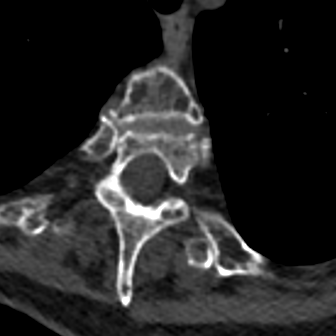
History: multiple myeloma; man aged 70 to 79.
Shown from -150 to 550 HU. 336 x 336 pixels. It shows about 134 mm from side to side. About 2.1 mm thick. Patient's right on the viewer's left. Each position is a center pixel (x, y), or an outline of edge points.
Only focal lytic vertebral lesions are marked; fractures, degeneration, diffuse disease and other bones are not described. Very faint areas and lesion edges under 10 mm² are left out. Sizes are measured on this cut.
Spine CT, axial close-up, standard (polyenergetic) image; low-dose, no contrast.
Region: thoracic spine.
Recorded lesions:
[{"label": "osteolytic lesion", "size": "10 x 6 mm", "location": "center (139, 93)"},
{"label": "osteolytic lesion", "size": "7 x 6 mm", "location": "seen as 2 separate areas, of which the first was measured, center (167, 85) and center (180, 101)"}]